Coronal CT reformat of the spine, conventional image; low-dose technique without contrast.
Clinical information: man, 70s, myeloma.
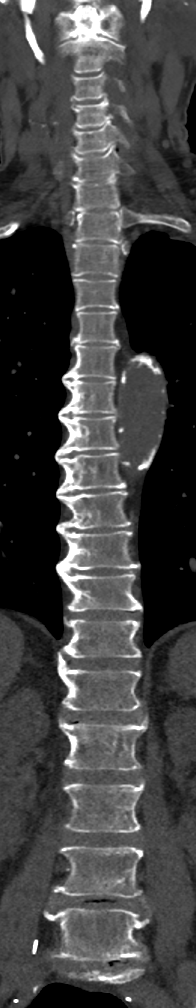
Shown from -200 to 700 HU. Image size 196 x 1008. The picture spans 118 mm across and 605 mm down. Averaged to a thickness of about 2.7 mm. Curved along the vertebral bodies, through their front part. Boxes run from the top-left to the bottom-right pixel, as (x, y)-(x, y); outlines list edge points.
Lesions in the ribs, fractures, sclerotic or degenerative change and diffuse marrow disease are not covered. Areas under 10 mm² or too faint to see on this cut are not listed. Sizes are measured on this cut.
Vertebrae in view: C1 to L5.
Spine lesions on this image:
| Label | Size on this cut | Position |
|---|---|---|
| focal osteolytic lesion | 9 x 5 mm | (107, 50)-(121, 57) |
| focal osteolytic lesion | 7 x 5 mm | (98, 463)-(106, 474) |
| focal osteolytic lesion | 5 x 3 mm | (80, 582)-(85, 589) |
| focal osteolytic lesion | 7 x 5 mm | (78, 744)-(85, 755) |